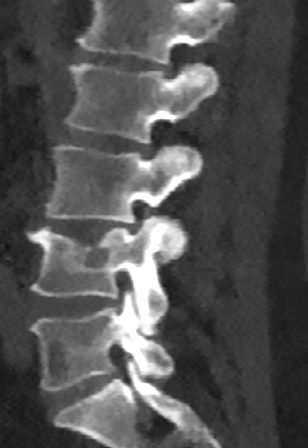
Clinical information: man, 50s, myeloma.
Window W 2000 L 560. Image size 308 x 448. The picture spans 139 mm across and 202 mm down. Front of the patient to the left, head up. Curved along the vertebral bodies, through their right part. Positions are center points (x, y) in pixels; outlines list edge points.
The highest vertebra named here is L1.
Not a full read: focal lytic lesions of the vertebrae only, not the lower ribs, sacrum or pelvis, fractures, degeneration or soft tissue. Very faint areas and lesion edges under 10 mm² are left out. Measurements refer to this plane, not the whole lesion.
Sagittal CT reformat of the spine, 40 keV virtual monoenergetic image; non-contrast, dual-layer spectral CT.
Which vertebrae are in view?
Levels shown: L1 to L5.
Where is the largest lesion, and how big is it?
Focal osteolytic lesion, 1.6 x 0.8 cm, at center (55, 359).
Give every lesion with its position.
Focal osteolytic lesion, 0.8 x 0.6 cm, at center (105, 183).
Focal osteolytic lesion, 1.6 x 0.8 cm, at center (55, 359).